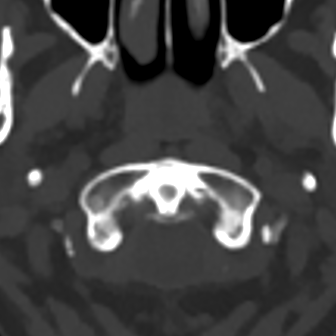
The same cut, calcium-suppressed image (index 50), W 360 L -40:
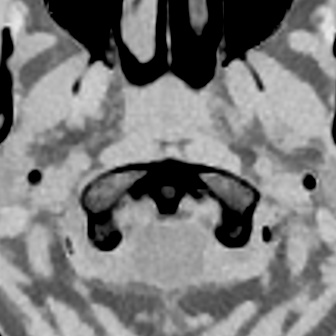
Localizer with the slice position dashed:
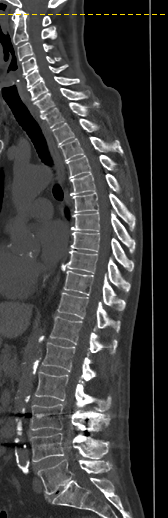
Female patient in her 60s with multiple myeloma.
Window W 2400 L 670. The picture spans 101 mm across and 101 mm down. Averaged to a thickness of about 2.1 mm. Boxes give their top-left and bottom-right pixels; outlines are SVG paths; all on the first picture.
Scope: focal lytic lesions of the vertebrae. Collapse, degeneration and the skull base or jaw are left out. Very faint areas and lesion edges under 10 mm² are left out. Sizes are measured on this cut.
First image: axial CT of the spine, zoomed in, 40 keV virtual monoenergetic image; non-contrast, dual-layer spectral CT.
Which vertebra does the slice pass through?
The slice cuts parts of C1 and C2.
C1 lies at x1=80 y1=157 x2=283 y2=250.
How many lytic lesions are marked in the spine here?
No focal lytic lesion is marked on this image.